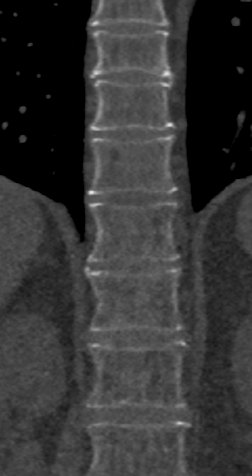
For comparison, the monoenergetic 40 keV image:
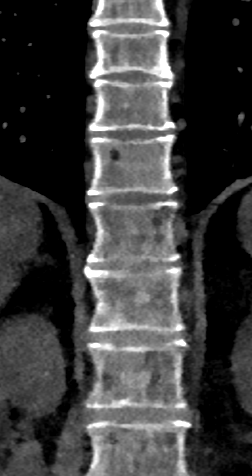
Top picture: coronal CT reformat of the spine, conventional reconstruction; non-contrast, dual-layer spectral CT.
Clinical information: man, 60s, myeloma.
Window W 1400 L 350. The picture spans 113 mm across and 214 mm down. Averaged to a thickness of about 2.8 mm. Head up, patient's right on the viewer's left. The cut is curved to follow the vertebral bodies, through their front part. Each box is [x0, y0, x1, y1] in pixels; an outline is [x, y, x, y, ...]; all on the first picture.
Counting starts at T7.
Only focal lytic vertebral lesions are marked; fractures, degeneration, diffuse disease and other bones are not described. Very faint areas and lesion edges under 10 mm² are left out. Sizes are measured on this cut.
The image shows T7 to L2.
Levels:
T7: [91, 0, 168, 24]; T8: [91, 31, 170, 76]; T9: [91, 81, 173, 129]; T10: [87, 136, 176, 194]; T11: [87, 202, 178, 261]; T12: [85, 269, 182, 331]; L1: [86, 340, 186, 407]; L2: [87, 422, 190, 475]
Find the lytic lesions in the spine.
- 5 by 4 mm osteolytic lesion, at [110, 150, 118, 160].
- 12 by 7 mm osteolytic lesion, in 2 parts (size of the first), [152, 206, 171, 227] and [154, 233, 163, 243]; about 20 HU inside.
- 8 by 5 mm osteolytic lesion, at [102, 374, 113, 389].
- 13 by 6 mm osteolytic lesion, in 2 parts (size of the first), [145, 351, 172, 367] and [149, 364, 159, 386]; about 0 HU inside.
- 6 by 5 mm osteolytic lesion, at [165, 432, 176, 442].